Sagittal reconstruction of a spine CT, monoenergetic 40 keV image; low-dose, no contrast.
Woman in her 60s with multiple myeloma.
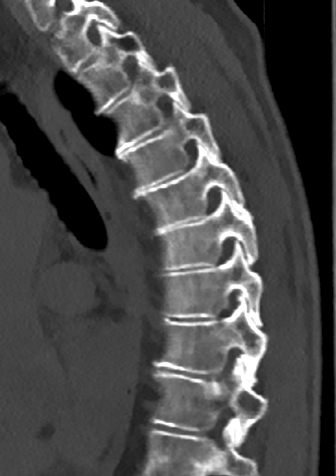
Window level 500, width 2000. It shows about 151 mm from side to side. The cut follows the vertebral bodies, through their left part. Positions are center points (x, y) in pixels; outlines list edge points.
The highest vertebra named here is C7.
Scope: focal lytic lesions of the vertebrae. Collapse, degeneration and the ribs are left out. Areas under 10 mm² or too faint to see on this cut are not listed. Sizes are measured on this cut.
The image shows C7 to T10.
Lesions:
| Finding | Size | Location |
|---|---|---|
| focal lytic lesion | 0.7 x 0.4 cm | center (68, 54) |
| focal lytic lesion | 0.7 x 0.5 cm | center (127, 43) |